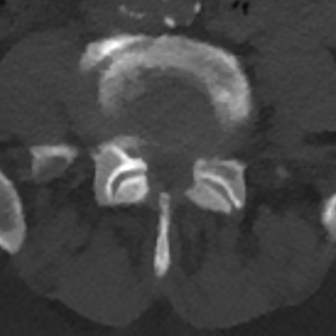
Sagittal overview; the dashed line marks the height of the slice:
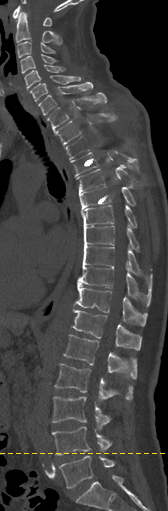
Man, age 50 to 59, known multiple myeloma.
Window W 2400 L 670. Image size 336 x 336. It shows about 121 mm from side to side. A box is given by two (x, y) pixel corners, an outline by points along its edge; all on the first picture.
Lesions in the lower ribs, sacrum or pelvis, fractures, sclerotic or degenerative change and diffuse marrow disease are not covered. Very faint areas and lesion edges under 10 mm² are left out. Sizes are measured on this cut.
Top picture: spine CT, axial close-up, monoenergetic 40 keV image; unenhanced low-dose dual-energy scan.
The slice cuts parts of L4 and L5.
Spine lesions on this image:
No lytic lesion is recorded on this cut.